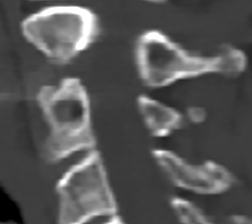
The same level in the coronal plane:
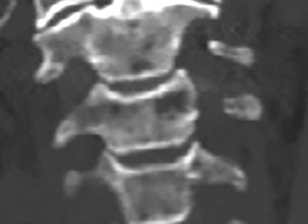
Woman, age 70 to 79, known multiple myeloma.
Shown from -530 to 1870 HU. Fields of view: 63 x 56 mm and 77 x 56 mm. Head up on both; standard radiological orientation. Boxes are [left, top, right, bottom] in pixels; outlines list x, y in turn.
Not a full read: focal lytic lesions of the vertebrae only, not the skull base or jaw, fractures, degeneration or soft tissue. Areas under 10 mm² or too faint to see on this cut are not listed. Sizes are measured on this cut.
Sagittal and coronal CT close-ups of one vertebra, virtual monoenergetic reconstruction at 40 keV; low-dose, no contrast.
Cervical spine.
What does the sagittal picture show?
[{"label": "focal lytic lesion", "size": "7 x 5 mm", "location": "[56, 100, 82, 118]"}]
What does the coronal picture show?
[{"label": "focal lytic lesion", "size": "9 x 5 mm", "location": "[155, 91, 185, 113]"}]
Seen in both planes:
The lesion at [56, 100, 82, 118] (sagittal) is the one at [155, 91, 185, 113] (coronal): 7 mm front to back, 8 mm side to side, 6 mm tall.